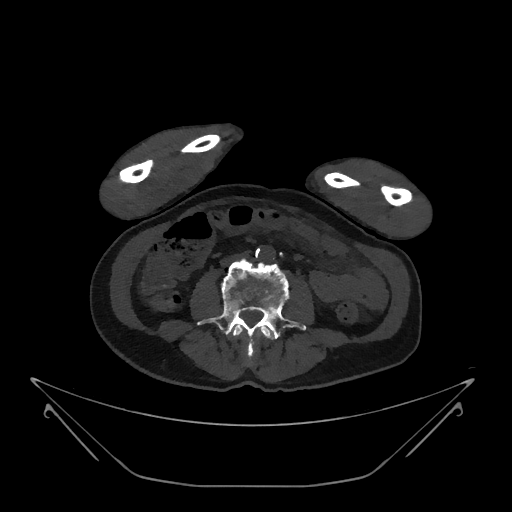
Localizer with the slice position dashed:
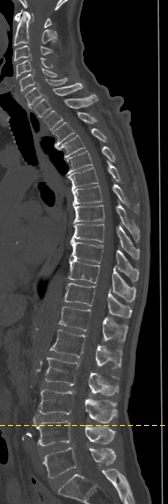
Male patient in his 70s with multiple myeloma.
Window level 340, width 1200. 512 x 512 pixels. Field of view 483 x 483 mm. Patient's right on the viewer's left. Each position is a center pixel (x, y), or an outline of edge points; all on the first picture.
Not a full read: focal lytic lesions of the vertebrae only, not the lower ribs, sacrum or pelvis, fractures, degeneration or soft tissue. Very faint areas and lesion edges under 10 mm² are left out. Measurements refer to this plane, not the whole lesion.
First image: axial CT slice of the trunk, virtual monoenergetic reconstruction at 40 keV; low-dose technique without contrast.
The slice cuts parts of L3 and L4.
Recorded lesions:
No lytic lesion is recorded on this cut.